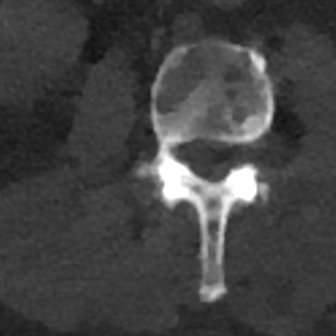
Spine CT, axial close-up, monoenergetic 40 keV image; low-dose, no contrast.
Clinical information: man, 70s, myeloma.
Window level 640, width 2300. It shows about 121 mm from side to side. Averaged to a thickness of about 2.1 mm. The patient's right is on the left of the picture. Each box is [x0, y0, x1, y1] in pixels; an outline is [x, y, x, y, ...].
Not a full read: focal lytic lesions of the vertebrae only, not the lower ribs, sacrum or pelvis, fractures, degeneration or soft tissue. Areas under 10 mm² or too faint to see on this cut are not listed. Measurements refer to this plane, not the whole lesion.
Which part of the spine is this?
The slice lies in the lumbar spine.
The slice passes through L2.
Vertebra: [138, 42, 272, 298].
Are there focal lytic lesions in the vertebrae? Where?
Osteolytic lesion, 8 by 6 mm, at [156, 96, 176, 111].
Osteolytic lesion, 8 by 6 mm, at [224, 66, 245, 81].
Osteolytic lesion, 4 by 4 mm, at [227, 90, 237, 100].
Osteolytic lesion, 5 by 3 mm, at [233, 110, 242, 121].